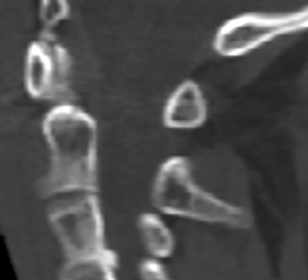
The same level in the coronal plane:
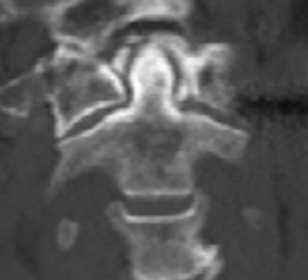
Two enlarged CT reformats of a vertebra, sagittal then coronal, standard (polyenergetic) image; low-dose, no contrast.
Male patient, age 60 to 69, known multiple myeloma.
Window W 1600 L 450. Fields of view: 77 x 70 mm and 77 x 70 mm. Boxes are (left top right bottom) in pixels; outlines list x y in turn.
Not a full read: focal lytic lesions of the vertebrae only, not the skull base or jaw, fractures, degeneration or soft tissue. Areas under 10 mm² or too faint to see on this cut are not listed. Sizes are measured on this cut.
Region: cervical spine.
The pictures are centered on C2. Also in view: C1, C3 and C4.
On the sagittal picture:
0.8 x 0.6 cm osteolytic lesion, outline (80 125 88 131 87 149 61 149 59 136 74 133).
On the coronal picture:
0.9 x 0.5 cm osteolytic lesion, in 2 parts (size of the first), outline (170 130 179 130 182 141 176 150 167 150 162 157 158 157 153 148 168 139) and outline (144 127 153 131 147 135 148 146 139 150 135 147 137 141 128 138 127 133 138 132).